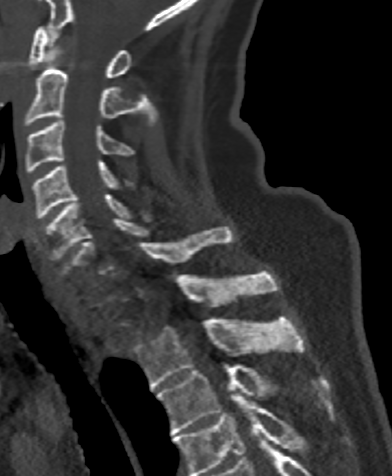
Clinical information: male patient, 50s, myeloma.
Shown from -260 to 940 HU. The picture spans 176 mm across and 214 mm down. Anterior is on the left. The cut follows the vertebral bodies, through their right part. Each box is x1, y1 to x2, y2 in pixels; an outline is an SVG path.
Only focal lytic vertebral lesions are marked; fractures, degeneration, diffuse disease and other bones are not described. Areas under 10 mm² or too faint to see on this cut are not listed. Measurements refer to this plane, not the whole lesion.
Sagittal reconstruction of a spine CT, standard (polyenergetic) image; unenhanced low-dose dual-energy scan.
The image shows C1 to T5.
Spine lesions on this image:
- 6 x 6 mm lytic lesion, at x1=32 y1=148 x2=44 y2=160.
- 7 x 4 mm lytic lesion, at x1=53 y1=233 x2=62 y2=247.
- 54 x 37 mm lytic lesion, in 2 parts (size of the first), outline M97 251L112 254L119 266L152 282V289L170 300L168 324L156 338L144 343L140 331L129 332L133 337L129 351L138 363L112 354L71 313L79 300L68 297L67 274L73 267L85 266L82 257Z and x1=162 y1=355 x2=170 y2=367.
- 5 x 3 mm lytic lesion, at x1=188 y1=401 x2=194 y2=410.
- 5 x 3 mm lytic lesion, at x1=194 y1=379 x2=203 y2=386.
- 9 x 6 mm lytic lesion, in 3 parts (size of the first), x1=210 y1=433 x2=222 y2=451, x1=196 y1=457 x2=204 y2=468 and x1=193 y1=438 x2=203 y2=447.